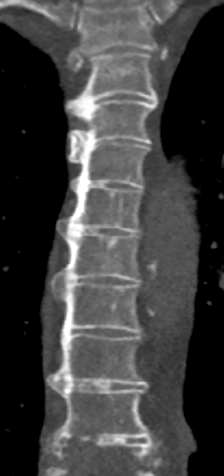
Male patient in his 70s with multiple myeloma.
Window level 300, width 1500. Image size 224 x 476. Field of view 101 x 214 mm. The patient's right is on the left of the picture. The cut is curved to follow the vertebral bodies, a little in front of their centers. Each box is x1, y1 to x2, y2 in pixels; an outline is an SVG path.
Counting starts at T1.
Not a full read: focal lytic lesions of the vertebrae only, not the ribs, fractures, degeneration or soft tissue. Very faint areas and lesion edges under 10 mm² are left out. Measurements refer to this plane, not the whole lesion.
Spine CT, coronal reformat, conventional image; non-contrast, dual-layer spectral CT.
The image shows T1 to T10.
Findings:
[{"label": "focal osteolytic lesion", "size": "17 by 13 mm", "location": "x1=73 y1=342 x2=102 y2=377"},
{"label": "focal osteolytic lesion", "size": "7 by 5 mm", "location": "x1=88 y1=397 x2=102 y2=410"},
{"label": "focal osteolytic lesion", "size": "partly shown", "location": "outline M63 448L96 451L100 448L106 450L131 448L133 457L129 462L131 475H67L69 467L64 461L61 462L67 454L62 450Z"}]